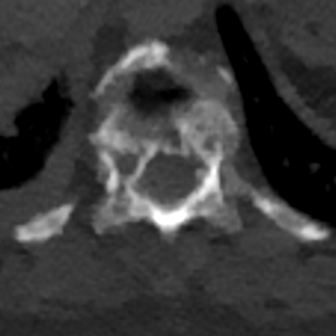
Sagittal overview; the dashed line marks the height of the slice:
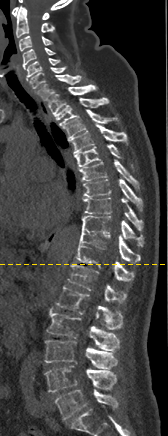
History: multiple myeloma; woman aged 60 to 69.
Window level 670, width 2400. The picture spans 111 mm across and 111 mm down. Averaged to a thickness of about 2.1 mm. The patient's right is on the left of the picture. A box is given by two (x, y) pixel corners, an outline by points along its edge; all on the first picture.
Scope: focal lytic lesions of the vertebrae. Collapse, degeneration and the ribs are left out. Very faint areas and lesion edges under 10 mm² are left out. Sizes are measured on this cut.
First image: axial CT slice, enlarged on the vertebra, 40 keV virtual monoenergetic image; non-contrast, dual-layer spectral CT.
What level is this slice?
Levels in the slice: T11 and T12.
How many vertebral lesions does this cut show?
One focal lytic lesion.
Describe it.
Focal lytic lesion, 8 x 6 mm, seen as 2 separate areas, of which the first was measured, (116, 154)-(136, 174) and (190, 155)-(203, 168).